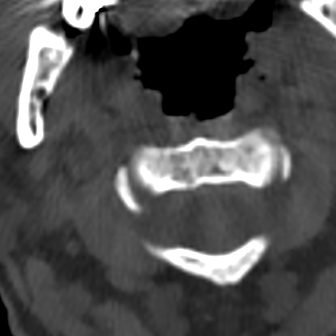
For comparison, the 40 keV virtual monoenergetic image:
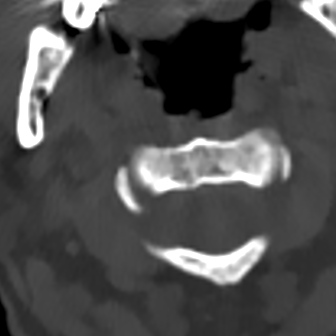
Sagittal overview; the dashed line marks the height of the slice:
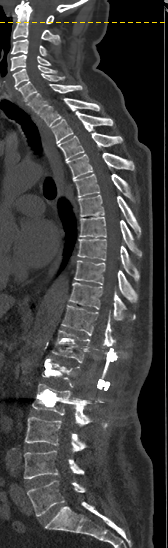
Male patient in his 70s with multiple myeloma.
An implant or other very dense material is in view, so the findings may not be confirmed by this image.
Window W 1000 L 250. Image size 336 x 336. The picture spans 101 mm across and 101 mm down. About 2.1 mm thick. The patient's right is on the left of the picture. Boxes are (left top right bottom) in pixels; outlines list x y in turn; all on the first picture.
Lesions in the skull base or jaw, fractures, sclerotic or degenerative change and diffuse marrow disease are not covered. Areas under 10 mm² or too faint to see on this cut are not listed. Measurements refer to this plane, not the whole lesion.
Top picture: transverse CT image centered on the spine, conventional image; low-dose, no contrast.
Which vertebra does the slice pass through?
Levels in the slice: C1 and C2.
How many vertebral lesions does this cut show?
No focal lytic lesion is marked on this image.